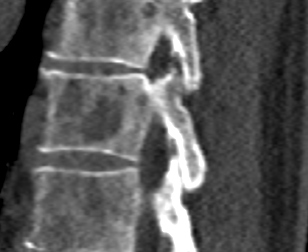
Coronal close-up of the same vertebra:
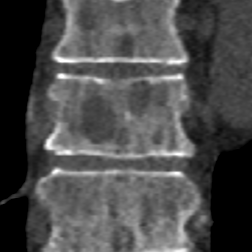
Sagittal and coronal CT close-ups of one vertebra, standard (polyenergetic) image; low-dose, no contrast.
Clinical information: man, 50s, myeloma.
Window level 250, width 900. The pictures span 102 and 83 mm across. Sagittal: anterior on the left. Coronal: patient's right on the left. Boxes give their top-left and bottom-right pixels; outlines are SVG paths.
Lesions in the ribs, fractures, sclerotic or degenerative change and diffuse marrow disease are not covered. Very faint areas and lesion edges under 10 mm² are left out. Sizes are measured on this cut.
Region: thoracic spine.
Centered on T11. Also in view: T10 and T12.
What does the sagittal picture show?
Lytic lesion, 12 mm, outline M90 2L94 3L95 7V23L89 31L90 39H88L87 25L79 14L86 11L87 4Z. Lytic lesion, 16 mm, seen as 2 separate areas, of which the first was measured, x1=82 y1=96 x2=120 y2=140 and x1=56 y1=79 x2=83 y2=116.
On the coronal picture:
12 mm lytic lesion, at x1=116 y1=31 x2=143 y2=57. 18 mm lytic lesion, at x1=69 y1=95 x2=120 y2=143. Lytic lesion, 14 mm, at x1=126 y1=81 x2=166 y2=115.